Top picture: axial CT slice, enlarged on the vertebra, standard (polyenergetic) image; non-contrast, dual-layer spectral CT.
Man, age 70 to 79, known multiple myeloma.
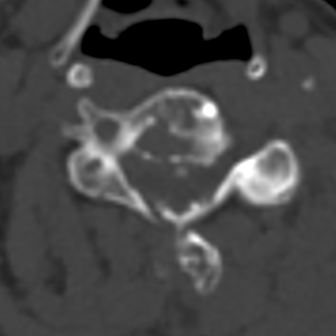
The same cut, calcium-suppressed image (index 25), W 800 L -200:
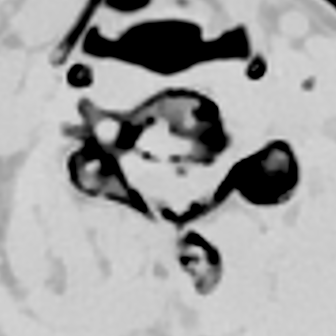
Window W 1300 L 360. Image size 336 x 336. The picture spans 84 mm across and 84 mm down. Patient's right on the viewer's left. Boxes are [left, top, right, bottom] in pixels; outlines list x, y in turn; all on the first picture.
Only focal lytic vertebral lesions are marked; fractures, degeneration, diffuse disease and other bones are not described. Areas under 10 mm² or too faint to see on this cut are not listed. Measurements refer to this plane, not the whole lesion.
Region: cervical spine.
The vertebra's cross-section is at [63, 88, 277, 290].
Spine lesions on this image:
- Lytic lesion, 13 x 8 mm, at [139, 121, 190, 158]; about 70 HU inside.